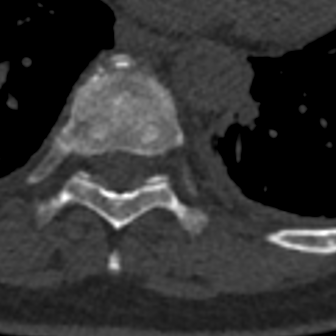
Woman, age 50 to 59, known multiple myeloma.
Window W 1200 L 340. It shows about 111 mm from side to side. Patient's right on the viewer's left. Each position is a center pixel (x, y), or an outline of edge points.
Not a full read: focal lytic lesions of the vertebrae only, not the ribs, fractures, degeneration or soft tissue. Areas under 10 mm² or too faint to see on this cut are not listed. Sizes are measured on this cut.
Spine CT, axial close-up, conventional image; unenhanced low-dose dual-energy scan.
Thoracic spine.
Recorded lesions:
No lytic lesion was outlined on this cut.